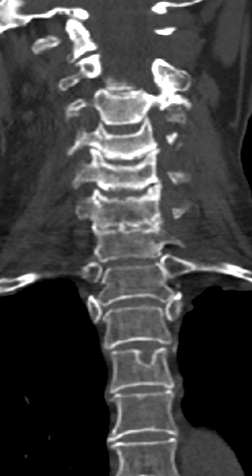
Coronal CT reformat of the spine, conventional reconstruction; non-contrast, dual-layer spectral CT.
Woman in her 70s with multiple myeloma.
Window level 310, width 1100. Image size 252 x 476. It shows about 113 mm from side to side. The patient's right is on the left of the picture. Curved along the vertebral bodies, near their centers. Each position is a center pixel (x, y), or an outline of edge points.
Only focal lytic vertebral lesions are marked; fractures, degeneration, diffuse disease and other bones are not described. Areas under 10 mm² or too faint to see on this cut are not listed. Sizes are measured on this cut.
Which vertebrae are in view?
Levels shown: C1 to T5.
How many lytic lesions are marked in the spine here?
Two focal osteolytic lesions.
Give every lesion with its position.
6 mm focal osteolytic lesion, at center (143, 171).
5 mm focal osteolytic lesion, at center (114, 333).